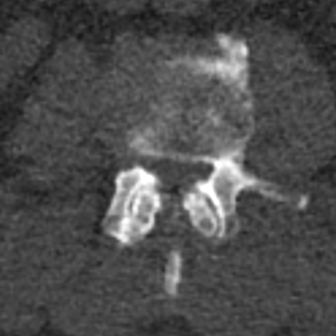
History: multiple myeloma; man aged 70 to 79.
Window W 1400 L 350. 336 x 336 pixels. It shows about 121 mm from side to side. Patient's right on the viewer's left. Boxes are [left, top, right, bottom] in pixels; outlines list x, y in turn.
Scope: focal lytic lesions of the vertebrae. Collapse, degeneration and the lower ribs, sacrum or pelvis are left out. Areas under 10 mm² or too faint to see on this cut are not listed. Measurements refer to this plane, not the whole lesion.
Spine CT, axial close-up, conventional image; non-contrast, dual-layer spectral CT.
Lumbar spine.
Levels in the slice: L2 and L3.
L3 lies at [103, 36, 307, 290].
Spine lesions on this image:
No lytic lesion was outlined on this cut.